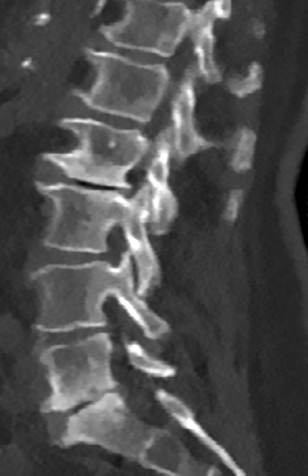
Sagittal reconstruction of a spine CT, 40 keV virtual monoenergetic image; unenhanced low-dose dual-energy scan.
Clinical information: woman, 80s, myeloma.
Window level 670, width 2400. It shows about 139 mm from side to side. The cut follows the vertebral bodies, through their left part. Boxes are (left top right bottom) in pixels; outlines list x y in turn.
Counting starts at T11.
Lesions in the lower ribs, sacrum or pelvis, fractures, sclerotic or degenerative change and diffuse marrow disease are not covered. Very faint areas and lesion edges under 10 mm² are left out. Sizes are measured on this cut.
Vertebrae in view: T11 to L5.
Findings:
13 x 6 mm focal osteolytic lesion, at (90 143 118 157).
Total: one focal osteolytic lesion.